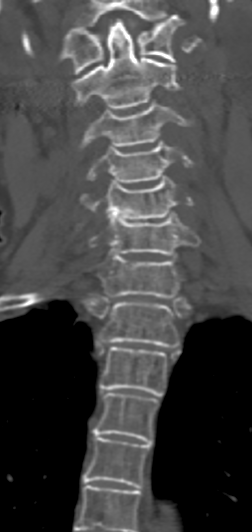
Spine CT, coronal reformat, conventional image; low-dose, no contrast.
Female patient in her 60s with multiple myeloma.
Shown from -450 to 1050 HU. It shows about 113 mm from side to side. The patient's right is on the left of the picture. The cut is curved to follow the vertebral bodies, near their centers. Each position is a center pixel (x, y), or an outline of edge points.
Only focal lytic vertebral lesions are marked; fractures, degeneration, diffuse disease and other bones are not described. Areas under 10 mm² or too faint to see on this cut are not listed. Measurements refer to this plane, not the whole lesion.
Levels shown: C1 to T5.
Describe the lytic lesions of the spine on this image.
10 x 7 mm focal lytic lesion, at center (124, 79). 8 x 2 mm focal lytic lesion, at center (112, 123). 10 x 4 mm focal lytic lesion, at center (148, 117). 8 x 2 mm focal lytic lesion, at center (162, 190). 6 x 4 mm focal lytic lesion, at center (125, 242). 6 x 3 mm focal lytic lesion, at center (109, 378). Focal lytic lesion, 5 x 3 mm, at center (135, 362). Focal lytic lesion, 13 x 5 mm, at center (155, 372). Focal lytic lesion, 10 x 5 mm, at center (97, 466). Focal lytic lesion, 9 x 5 mm, at center (94, 514).
Total: ten focal lytic lesions. Largest: 13 x 5 mm.